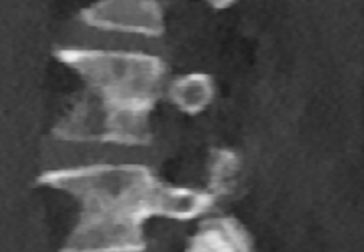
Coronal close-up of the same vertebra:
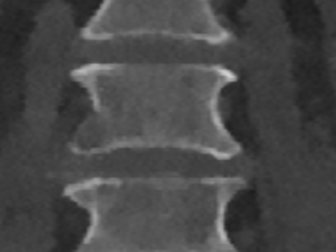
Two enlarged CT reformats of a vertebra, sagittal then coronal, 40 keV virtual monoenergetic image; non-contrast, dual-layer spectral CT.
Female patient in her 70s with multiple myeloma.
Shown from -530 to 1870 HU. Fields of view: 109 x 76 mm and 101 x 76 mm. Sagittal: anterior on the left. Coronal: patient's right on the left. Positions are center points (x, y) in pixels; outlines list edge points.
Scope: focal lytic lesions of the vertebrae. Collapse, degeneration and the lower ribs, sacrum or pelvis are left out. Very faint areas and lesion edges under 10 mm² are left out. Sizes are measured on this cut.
Lumbar spine.
The pictures are centered on L3. Neighbors in view: L2, L4 and L5.
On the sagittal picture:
| Label | Size on this cut | Position |
|---|---|---|
| focal lytic lesion | 12 mm | center (94, 117) |
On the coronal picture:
| Finding | Size | Location |
|---|---|---|
| focal lytic lesion | 12 mm | center (93, 131) |
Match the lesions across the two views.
The lesion at center (94, 117) (sagittal) is the one at center (93, 131) (coronal): 7 mm front to back, 10 mm side to side, 12 mm tall.